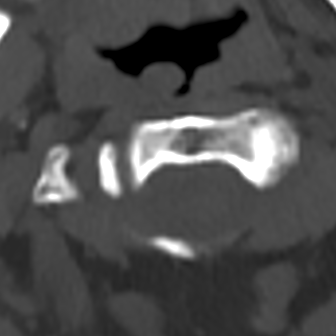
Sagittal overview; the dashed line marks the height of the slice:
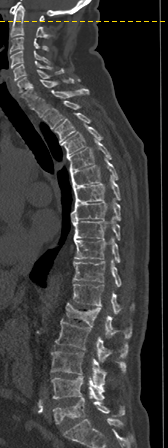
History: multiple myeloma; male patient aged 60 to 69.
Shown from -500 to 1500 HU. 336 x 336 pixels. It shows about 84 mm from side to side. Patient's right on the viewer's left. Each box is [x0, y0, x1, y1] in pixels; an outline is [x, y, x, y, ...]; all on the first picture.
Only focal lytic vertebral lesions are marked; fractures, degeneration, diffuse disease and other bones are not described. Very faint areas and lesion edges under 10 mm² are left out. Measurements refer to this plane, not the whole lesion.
Top picture: axial CT slice, enlarged on the vertebra, 40 keV virtual monoenergetic image; low-dose, no contrast.
The slice cuts parts of C1 and C2.
Spine lesions on this image:
7 by 6 mm osteolytic lesion, at [182, 128, 208, 154].
Summary: one osteolytic lesion.